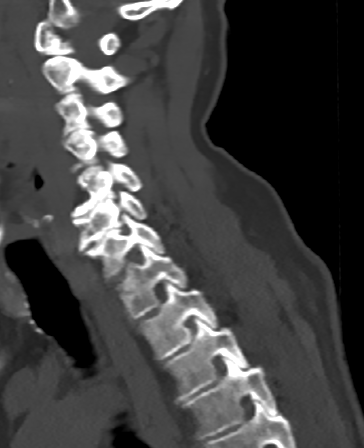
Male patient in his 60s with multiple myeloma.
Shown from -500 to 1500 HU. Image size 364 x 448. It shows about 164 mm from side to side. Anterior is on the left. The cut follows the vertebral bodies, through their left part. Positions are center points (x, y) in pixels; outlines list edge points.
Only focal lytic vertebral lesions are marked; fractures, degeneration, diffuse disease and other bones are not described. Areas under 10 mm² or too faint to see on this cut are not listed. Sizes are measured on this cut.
Sagittal CT reformat of the spine, monoenergetic 40 keV image; unenhanced low-dose dual-energy scan.
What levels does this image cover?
The image shows C1 to T5.
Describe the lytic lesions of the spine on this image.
No focal lytic lesion is marked on this image.